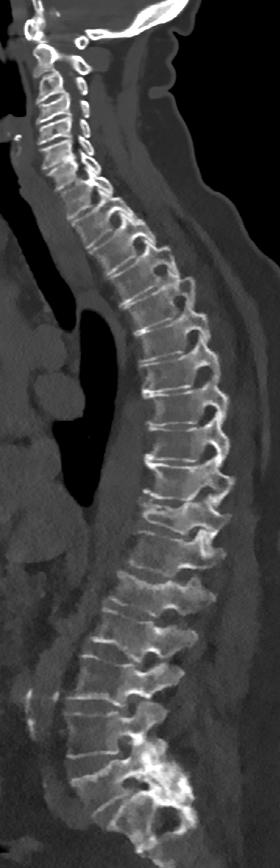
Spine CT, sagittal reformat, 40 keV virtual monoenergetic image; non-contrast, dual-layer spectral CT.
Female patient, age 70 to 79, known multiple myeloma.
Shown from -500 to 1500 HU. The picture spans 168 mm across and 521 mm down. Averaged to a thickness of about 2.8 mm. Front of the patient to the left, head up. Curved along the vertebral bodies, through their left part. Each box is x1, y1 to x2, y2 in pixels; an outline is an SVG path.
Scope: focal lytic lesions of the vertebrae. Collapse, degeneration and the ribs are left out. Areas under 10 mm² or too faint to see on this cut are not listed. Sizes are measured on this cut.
Levels shown: C1 to L5.
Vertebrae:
C1: x1=25 y1=18 x2=88 y2=49
C2: x1=33 y1=43 x2=91 y2=76
C3: x1=36 y1=71 x2=88 y2=103
C4: x1=36 y1=92 x2=90 y2=123
C5: x1=38 y1=116 x2=90 y2=143
C6: x1=40 y1=137 x2=94 y2=169
C7: x1=48 y1=152 x2=100 y2=189
T1: x1=61 y1=171 x2=113 y2=218
T2: x1=72 y1=191 x2=136 y2=247
T3: x1=89 y1=213 x2=155 y2=274
T4: x1=111 y1=240 x2=178 y2=304
T5: x1=125 y1=271 x2=194 y2=326
T6: x1=136 y1=303 x2=210 y2=360
T7: x1=143 y1=336 x2=219 y2=392
T8: x1=148 y1=381 x2=227 y2=426
T9: x1=147 y1=416 x2=228 y2=464
T10: x1=144 y1=458 x2=234 y2=505
T11: x1=142 y1=496 x2=229 y2=548
T12: x1=128 y1=531 x2=225 y2=575
L1: x1=109 y1=571 x2=213 y2=615
L2: x1=92 y1=609 x2=197 y2=660
L3: x1=68 y1=655 x2=183 y2=705
L4: x1=64 y1=702 x2=166 y2=774
L5: x1=70 y1=742 x2=189 y2=813
Spine lesions on this image:
6 mm focal osteolytic lesion, at x1=44 y1=81 x2=50 y2=88. 6 mm focal osteolytic lesion, at x1=154 y1=370 x2=160 y2=378. 7 mm focal osteolytic lesion, at x1=103 y1=630 x2=113 y2=638. 7 mm focal osteolytic lesion, at x1=72 y1=746 x2=81 y2=753.
Total: four focal osteolytic lesions.